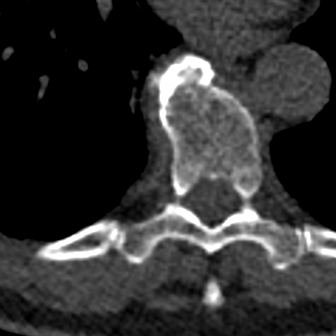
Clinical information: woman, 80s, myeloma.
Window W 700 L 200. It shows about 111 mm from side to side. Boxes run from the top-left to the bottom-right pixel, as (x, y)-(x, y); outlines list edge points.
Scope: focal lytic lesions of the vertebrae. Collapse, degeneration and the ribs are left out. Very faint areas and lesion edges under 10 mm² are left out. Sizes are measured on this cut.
Transverse CT image centered on the spine, conventional image; low-dose technique without contrast.
Region: thoracic spine.
This is T9.
The vertebra's cross-section is at (120, 56)-(303, 270).
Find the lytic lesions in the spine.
No lytic lesion is recorded on this cut.